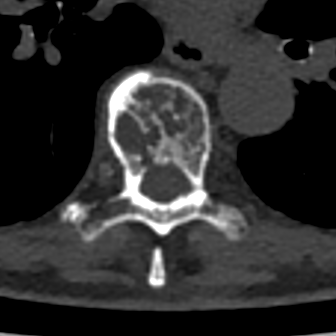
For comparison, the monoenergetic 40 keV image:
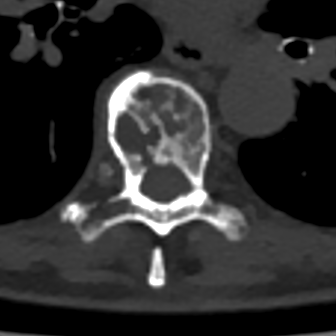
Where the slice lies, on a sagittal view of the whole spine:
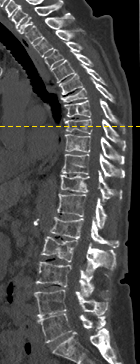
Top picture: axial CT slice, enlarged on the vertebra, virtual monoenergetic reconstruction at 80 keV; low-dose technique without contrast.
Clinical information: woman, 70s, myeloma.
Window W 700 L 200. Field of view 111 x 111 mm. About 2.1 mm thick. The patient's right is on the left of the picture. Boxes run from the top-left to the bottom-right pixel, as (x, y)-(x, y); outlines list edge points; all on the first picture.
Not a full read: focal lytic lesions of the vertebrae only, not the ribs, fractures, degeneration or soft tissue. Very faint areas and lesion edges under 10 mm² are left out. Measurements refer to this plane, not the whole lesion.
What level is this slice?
Levels in the slice: T7 and T8.
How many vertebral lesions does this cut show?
Two focal osteolytic lesions.
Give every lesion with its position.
- 19 x 13 mm focal osteolytic lesion, outline (125, 113) (145, 134) (149, 132) (151, 123) (157, 126) (160, 135) (157, 144) (146, 147) (152, 161) (151, 165) (144, 165) (139, 154) (123, 150) (115, 139) (117, 121).
- 26 x 14 mm focal osteolytic lesion, outline (156, 84) (166, 84) (169, 87) (169, 97) (159, 107) (160, 110) (172, 112) (175, 90) (183, 92) (187, 100) (187, 108) (183, 112) (172, 114) (176, 121) (181, 119) (187, 121) (191, 114) (191, 106) (193, 104) (199, 106) (205, 128) (194, 143) (188, 140) (193, 127) (190, 122) (181, 132) (176, 131) (169, 136) (164, 130) (164, 123) (153, 109) (152, 102) (136, 98) (135, 94) (141, 87) (151, 87).